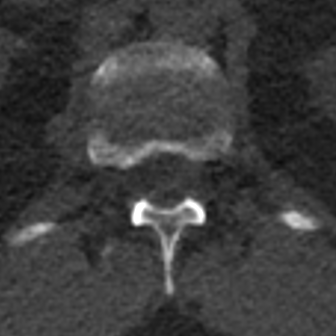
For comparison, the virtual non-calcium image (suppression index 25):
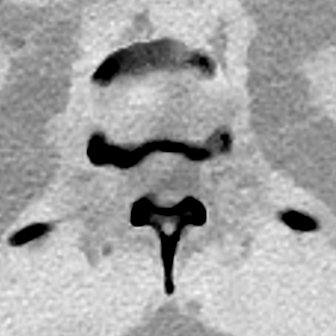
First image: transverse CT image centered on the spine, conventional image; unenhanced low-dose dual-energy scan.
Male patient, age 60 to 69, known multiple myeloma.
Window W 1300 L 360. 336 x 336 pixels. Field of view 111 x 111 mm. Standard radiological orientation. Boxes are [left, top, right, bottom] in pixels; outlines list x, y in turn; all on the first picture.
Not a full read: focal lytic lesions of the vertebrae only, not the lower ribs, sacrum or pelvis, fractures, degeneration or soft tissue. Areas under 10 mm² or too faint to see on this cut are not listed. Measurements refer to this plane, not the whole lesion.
Region: thoracic and lumbar spine.
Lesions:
No lytic lesion was outlined on this cut.